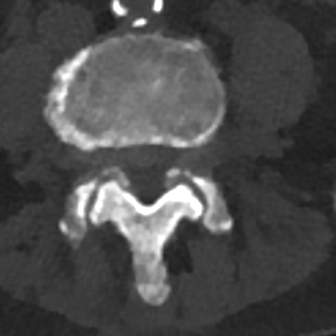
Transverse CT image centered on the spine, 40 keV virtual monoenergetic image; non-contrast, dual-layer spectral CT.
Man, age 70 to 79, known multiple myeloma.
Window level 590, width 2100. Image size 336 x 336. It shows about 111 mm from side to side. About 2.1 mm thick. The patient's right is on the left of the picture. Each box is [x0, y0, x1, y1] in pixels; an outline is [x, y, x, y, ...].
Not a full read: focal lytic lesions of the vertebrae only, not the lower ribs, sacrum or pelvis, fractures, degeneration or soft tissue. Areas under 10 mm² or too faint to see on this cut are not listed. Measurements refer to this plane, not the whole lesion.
The slice lies in the lumbar spine.
Vertebra: [45, 32, 225, 302].
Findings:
No focal lytic lesion is marked on this image.